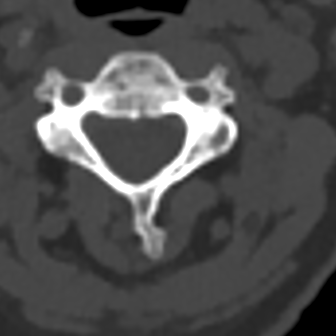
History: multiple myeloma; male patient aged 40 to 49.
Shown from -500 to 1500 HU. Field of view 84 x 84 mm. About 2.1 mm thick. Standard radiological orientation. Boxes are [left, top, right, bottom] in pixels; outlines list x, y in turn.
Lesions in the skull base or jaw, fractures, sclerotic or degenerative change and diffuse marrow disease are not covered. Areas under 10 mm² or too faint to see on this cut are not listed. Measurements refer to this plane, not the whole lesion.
Axial CT of the spine, zoomed in, virtual monoenergetic reconstruction at 40 keV; unenhanced low-dose dual-energy scan.
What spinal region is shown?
Cervical spine.
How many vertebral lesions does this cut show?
No lytic lesion was outlined on this cut.